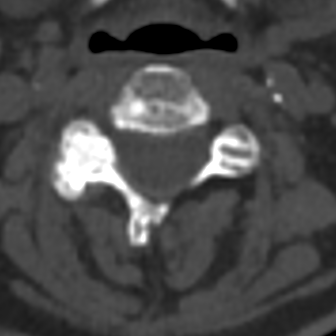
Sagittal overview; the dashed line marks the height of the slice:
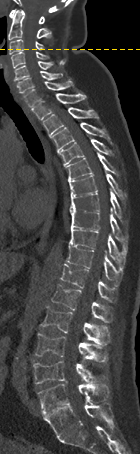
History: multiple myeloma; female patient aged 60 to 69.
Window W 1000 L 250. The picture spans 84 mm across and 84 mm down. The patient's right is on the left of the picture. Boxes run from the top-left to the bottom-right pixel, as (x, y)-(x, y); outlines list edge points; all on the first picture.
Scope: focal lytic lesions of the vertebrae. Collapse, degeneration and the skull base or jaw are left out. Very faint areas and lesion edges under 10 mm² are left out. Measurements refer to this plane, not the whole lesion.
First image: axial CT of the spine, zoomed in, conventional image; unenhanced low-dose dual-energy scan.
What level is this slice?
Levels in the slice: C3 and C4.
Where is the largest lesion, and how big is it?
No lytic lesion is recorded on this cut.